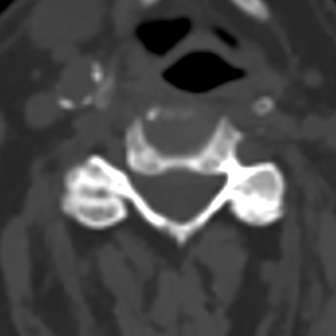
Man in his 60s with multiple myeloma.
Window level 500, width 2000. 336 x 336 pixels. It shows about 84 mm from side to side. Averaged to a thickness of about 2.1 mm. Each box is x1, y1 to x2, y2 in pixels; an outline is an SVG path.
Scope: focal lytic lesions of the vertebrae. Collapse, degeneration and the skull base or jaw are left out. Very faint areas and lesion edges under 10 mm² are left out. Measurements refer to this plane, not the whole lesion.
Spine CT, axial close-up, monoenergetic 40 keV image; low-dose, no contrast.
Region: cervical spine.
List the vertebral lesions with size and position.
No focal lytic lesion is marked on this image.